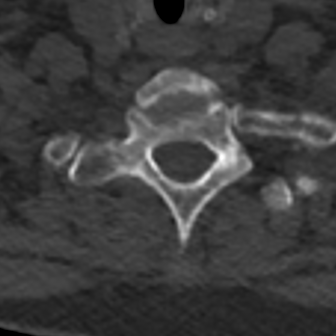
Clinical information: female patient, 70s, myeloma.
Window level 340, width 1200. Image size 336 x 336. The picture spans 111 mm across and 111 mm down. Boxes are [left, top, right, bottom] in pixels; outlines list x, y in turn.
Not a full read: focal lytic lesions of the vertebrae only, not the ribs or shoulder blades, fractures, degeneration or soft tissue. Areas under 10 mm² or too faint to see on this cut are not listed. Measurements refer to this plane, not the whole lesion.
Transverse CT image centered on the spine, standard (polyenergetic) image; non-contrast, dual-layer spectral CT.
The slice lies in the cervical and thoracic spine.
The slice cuts parts of C7, T1 and T2.
The vertebra's cross-section is at [68, 103, 251, 241].
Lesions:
No lytic lesion is recorded on this cut.